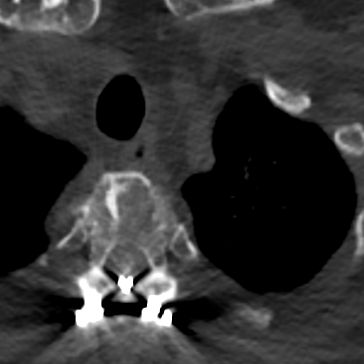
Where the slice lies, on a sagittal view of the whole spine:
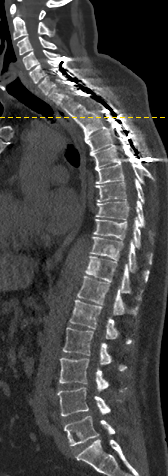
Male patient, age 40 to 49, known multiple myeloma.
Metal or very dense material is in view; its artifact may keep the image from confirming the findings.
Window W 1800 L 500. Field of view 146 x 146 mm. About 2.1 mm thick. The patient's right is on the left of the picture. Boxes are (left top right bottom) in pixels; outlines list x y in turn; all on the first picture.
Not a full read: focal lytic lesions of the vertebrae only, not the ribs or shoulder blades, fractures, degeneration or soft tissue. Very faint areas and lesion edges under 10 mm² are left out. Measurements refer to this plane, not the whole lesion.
First image: axial CT of the spine, zoomed in, conventional reconstruction; non-contrast, dual-layer spectral CT.
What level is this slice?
Levels in the slice: T2 and T3.
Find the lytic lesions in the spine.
No lytic lesion is recorded on this cut.